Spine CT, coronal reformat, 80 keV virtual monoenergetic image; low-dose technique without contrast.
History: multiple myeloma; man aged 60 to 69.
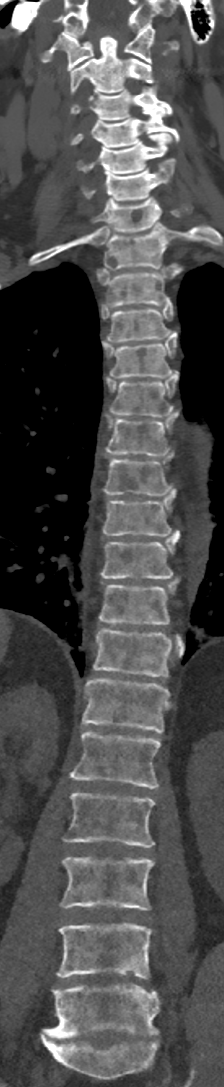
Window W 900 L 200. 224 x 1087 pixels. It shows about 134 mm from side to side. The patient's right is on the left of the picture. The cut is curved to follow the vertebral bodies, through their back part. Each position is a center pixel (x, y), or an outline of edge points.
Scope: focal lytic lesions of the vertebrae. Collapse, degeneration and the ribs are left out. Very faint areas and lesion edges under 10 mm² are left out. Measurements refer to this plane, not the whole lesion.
The image shows C1 to L5.
Lesions:
Focal osteolytic lesion, 8 by 5 mm, at center (93, 100).
Focal osteolytic lesion, 10 by 7 mm, at center (137, 215).
Focal osteolytic lesion, 7 by 6 mm, at center (112, 262).
Focal osteolytic lesion, 6 by 3 mm, at center (128, 241).
Focal osteolytic lesion, 4 by 3 mm, at center (123, 292).
Focal osteolytic lesion, 5 by 3 mm, at center (136, 288).
Focal osteolytic lesion, 5 by 4 mm, at center (158, 285).
Focal osteolytic lesion, 15 by 6 mm, at center (141, 360).
Focal osteolytic lesion, 9 by 6 mm, at center (153, 392).
Focal osteolytic lesion, 6 by 4 mm, at center (163, 407).
Focal osteolytic lesion, 22 by 9 mm, at center (133, 430).
Focal osteolytic lesion, 14 by 11 mm, at center (128, 481).
Focal osteolytic lesion, 11 by 6 mm, at center (144, 473).
Focal osteolytic lesion, 5 by 3 mm, at center (155, 507).
Focal osteolytic lesion, 9 by 7 mm, at center (125, 556).
Focal osteolytic lesion, 15 by 9 mm, seen as 2 separate areas, of which the first was measured, center (114, 603) and center (125, 597).
Focal osteolytic lesion, 13 by 6 mm, at center (157, 610).
Focal osteolytic lesion, 7 by 5 mm, at center (126, 663).
Focal osteolytic lesion, 5 by 3 mm, at center (81, 769).
Focal osteolytic lesion, 8 by 5 mm, at center (93, 751).
Focal osteolytic lesion, 7 by 5 mm, at center (102, 771).
Focal osteolytic lesion, 13 by 8 mm, at center (146, 753).
Focal osteolytic lesion, 8 by 6 mm, at center (70, 832).
Focal osteolytic lesion, 13 by 10 mm, at center (84, 813).
Focal osteolytic lesion, 5 by 3 mm, at center (77, 898).
Focal osteolytic lesion, 19 by 9 mm, at center (110, 881).
Focal osteolytic lesion, 19 by 14 mm, at center (107, 951).
Focal osteolytic lesion, 17 by 14 mm, at center (106, 1005).